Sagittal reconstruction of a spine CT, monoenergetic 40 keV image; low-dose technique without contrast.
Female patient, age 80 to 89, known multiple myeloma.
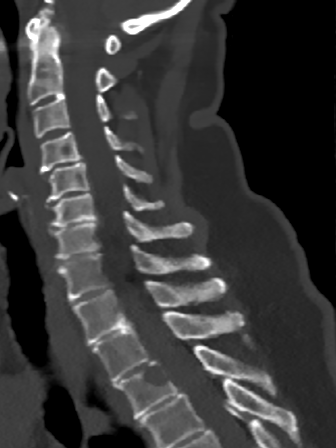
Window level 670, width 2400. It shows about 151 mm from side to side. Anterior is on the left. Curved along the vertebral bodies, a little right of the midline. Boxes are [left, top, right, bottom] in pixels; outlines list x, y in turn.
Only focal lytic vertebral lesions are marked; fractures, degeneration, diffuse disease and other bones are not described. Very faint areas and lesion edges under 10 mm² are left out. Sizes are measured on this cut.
Vertebrae in view: C1 to T6.
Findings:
5 x 4 mm lytic lesion, at [61, 143, 70, 154]. Lytic lesion, 16 x 9 mm, at [134, 366, 167, 385].
Summary: two lytic lesions. The largest measures 16 x 9 mm.